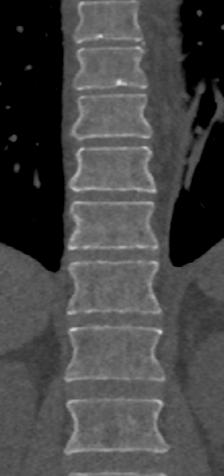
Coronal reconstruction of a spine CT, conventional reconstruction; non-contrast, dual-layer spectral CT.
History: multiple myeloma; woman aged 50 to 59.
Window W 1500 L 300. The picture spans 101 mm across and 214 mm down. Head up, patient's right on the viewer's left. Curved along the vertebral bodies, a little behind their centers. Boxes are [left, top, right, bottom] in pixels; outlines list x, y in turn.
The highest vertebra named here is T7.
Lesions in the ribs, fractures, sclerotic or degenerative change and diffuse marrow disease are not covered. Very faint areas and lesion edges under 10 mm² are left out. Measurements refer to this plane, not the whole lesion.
Vertebrae in view: T7 to L3.
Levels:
T7: [74, 0, 143, 42]
T8: [72, 47, 147, 88]
T9: [70, 94, 152, 139]
T10: [69, 145, 155, 191]
T11: [68, 202, 157, 249]
T12: [68, 260, 161, 314]
L1: [64, 326, 165, 380]
L2: [64, 398, 169, 454]
L3: [69, 471, 166, 475]
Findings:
Osteolytic lesion, 0.9 x 0.6 cm, at [104, 427, 117, 445].
Total: one osteolytic lesion.